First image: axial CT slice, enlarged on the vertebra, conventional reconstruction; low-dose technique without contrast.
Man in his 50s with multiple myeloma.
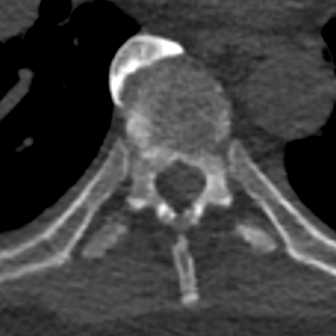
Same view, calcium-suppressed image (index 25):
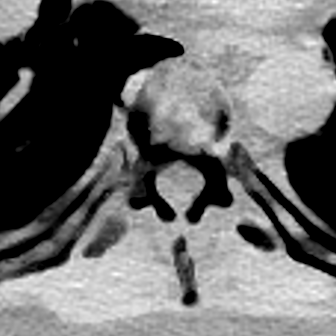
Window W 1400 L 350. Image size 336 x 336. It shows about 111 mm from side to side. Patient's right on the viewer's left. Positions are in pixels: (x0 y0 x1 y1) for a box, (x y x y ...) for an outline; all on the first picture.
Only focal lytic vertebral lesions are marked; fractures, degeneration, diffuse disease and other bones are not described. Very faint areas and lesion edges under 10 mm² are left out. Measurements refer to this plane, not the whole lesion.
Region: thoracic spine.
The vertebra's cross-section is at (82 36 276 257).
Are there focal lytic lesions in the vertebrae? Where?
No lytic lesion was outlined on this cut.